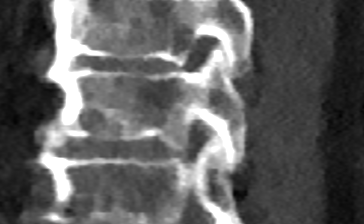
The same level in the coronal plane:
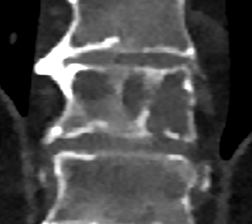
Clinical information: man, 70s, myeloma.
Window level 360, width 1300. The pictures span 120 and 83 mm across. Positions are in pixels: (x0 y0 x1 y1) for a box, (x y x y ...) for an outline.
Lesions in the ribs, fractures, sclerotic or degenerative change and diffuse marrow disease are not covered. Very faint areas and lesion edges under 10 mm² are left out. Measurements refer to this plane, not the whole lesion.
Two enlarged CT reformats of a vertebra, sagittal then coronal, virtual monoenergetic reconstruction at 40 keV; unenhanced low-dose dual-energy scan.
Thoracic spine.
The pictures are centered on T10. Neighbors in view: T9 and T11.
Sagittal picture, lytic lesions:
- Focal osteolytic lesion, partly visible, seen as 2 separate areas, outline (152 0 162 0 169 5 170 17 166 23 156 24 150 10) and outline (174 29 190 30 185 35 187 47 180 52 174 51).
- Focal osteolytic lesion, 8 mm, outline (89 109 99 111 104 117 104 125 98 124 95 131 82 127 82 115 86 114).
- Focal osteolytic lesion, 12 mm, outline (153 81 172 82 173 95 169 107 159 109 138 94 141 87).
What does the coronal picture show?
Focal osteolytic lesion, partly visible, outline (78 0 107 1 103 8 98 10 95 18 86 23 81 17 81 5).
Focal osteolytic lesion, 13 mm, outline (82 71 94 71 104 75 107 78 110 92 90 103 83 100 72 88 76 75).
Focal osteolytic lesion, 26 mm, outline (178 72 184 75 181 87 187 93 187 130 179 135 166 128 154 134 146 128 149 110 144 105 140 106 136 115 129 115 123 104 123 84 131 77 139 77 143 88 152 92 167 75).
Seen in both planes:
Sagittal (138 81 173 109) matches coronal (72 71 110 103); AP 12 mm, transverse 13 mm, craniocaudal 11 mm.